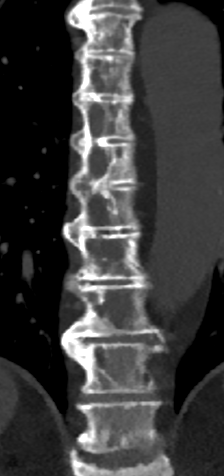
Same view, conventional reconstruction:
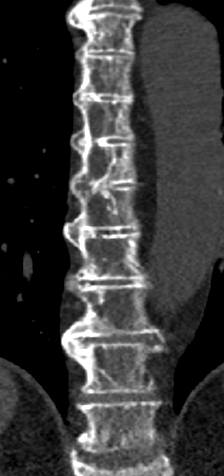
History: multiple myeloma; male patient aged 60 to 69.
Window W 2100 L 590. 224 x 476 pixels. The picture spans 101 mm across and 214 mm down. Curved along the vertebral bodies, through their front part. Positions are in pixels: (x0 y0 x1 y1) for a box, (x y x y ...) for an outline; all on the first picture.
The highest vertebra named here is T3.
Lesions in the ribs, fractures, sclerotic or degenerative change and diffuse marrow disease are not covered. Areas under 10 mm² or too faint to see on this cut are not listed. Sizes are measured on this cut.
Top picture: coronal reconstruction of a spine CT, monoenergetic 40 keV image; low-dose, no contrast.
Vertebrae in view: T3 to L1.
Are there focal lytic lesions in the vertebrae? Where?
14 x 7 mm lytic lesion, at (107 19 128 48). 15 x 7 mm lytic lesion, at (90 61 108 92). Lytic lesion, 14 x 8 mm, seen as 2 separate areas, of which the first was measured, outline (92 105 99 105 104 111 104 116 99 123 101 131 97 136 90 130 90 115 88 111) and (109 122 115 133). 14 x 8 mm lytic lesion, outline (95 148 102 148 104 150 107 164 103 174 98 177 90 176 90 155). 15 x 11 mm lytic lesion, outline (95 194 101 195 110 203 106 207 110 220 110 223 108 224 92 224 92 218 87 211 87 205). 19 x 14 mm lytic lesion, outline (113 239 118 239 119 246 123 247 121 269 118 271 118 262 114 261 110 265 105 266 103 271 103 261 107 258 103 256 96 260 94 255 88 251 87 245 94 240 97 243 97 249 99 251 100 244 103 240). Lytic lesion, 20 x 17 mm, outline (118 289 130 292 134 307 134 311 130 314 130 328 126 324 121 328 117 327 107 317 98 315 94 308 94 306 101 305 104 302 107 291).
In all, seven lytic lesions on this image.